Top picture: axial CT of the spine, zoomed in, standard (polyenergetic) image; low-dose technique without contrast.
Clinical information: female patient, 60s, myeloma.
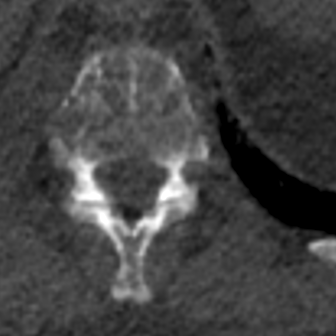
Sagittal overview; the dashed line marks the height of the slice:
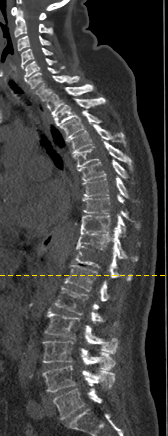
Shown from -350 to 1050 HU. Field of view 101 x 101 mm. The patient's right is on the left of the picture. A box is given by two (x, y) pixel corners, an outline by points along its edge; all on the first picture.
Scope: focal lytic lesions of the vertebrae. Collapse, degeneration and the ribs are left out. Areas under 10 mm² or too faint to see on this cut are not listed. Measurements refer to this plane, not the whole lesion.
The slice cuts parts of T11 and T12.
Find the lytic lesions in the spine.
Osteolytic lesion, 22 by 14 mm, seen as 2 separate areas, of which the first was measured, outline (105, 90) (115, 90) (125, 103) (126, 122) (122, 132) (120, 120) (115, 118) (101, 133) (100, 138) (85, 137) (84, 127) (79, 125) (65, 142) (58, 122) (68, 107) (68, 98) (71, 96) (76, 100) (73, 109) (89, 113) (91, 118) (104, 116) (110, 111) (104, 97) and (98, 142)-(122, 151); about 50 HU inside.
Osteolytic lesion, 5 by 3 mm, at (81, 77)-(93, 92).
Osteolytic lesion, 7 by 4 mm, at (162, 93)-(178, 115).